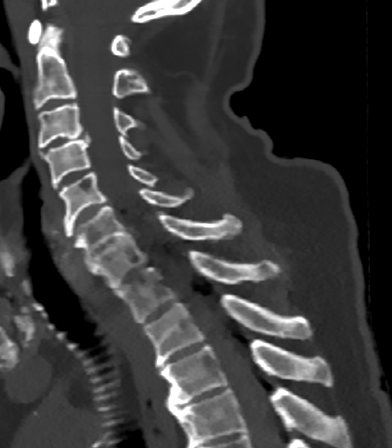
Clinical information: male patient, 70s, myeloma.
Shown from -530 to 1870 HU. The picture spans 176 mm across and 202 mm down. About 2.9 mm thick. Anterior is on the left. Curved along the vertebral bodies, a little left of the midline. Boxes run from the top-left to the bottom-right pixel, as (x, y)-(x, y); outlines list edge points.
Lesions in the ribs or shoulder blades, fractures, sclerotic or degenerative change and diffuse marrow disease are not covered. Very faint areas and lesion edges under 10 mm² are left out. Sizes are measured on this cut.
Sagittal reconstruction of a spine CT, 40 keV virtual monoenergetic image; non-contrast, dual-layer spectral CT.
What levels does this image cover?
Levels shown: C1 to T5.
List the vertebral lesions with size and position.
- Focal lytic lesion, 6 mm, at (80, 179)-(89, 192).
- Focal lytic lesion, 8 mm, at (155, 282)-(165, 297).
- Focal lytic lesion, 9 mm, at (201, 355)-(218, 368).
- Focal lytic lesion, partly visible, at (231, 443)-(242, 447).